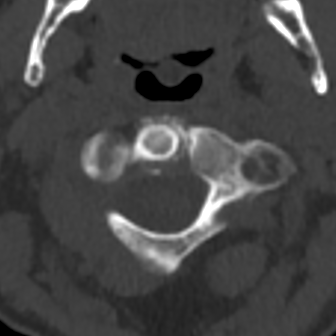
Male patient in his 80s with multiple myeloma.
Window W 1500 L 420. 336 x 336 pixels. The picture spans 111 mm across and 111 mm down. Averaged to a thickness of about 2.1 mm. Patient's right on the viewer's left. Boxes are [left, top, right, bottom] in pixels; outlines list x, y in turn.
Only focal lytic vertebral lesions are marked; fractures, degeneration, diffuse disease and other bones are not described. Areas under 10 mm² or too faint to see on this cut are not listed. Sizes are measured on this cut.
Axial CT of the spine, zoomed in, conventional reconstruction; non-contrast, dual-layer spectral CT.
Levels in the slice: C1 and C2.
C1 lies at [81, 122, 296, 272].
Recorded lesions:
No lytic lesion was outlined on this cut.